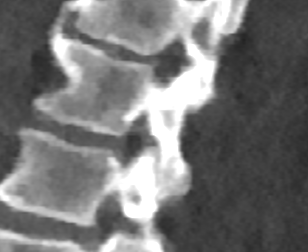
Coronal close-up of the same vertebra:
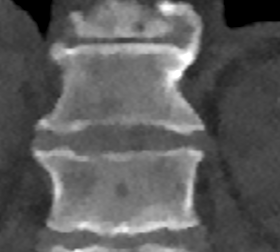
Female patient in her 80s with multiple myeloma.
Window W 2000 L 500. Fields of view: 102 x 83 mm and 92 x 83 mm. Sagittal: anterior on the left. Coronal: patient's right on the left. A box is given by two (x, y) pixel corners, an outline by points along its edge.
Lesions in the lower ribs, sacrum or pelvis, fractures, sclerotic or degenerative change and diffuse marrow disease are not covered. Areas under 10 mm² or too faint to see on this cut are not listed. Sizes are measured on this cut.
Sagittal and coronal CT close-ups of one vertebra, 40 keV virtual monoenergetic image; low-dose technique without contrast.
The pictures show the thoracic and lumbar spine.
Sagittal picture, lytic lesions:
No lytic lesion is recorded on this cut.
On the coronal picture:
No lytic lesion was outlined on this cut.